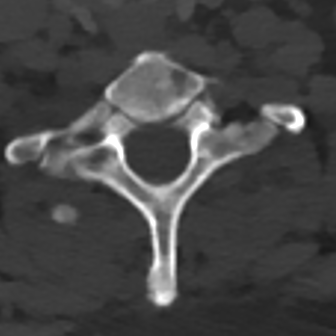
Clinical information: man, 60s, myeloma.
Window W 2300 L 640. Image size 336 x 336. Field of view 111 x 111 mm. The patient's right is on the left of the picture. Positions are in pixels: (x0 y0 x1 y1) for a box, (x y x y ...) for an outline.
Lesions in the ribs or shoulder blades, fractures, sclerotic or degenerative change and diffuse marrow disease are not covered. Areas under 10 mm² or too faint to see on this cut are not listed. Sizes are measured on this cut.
Axial CT slice, enlarged on the vertebra, virtual monoenergetic reconstruction at 40 keV; low-dose technique without contrast.
Cervical and thoracic spine.
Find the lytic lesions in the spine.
- Osteolytic lesion, 8 mm, at (171 70 184 94).